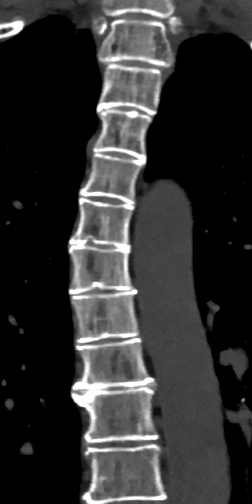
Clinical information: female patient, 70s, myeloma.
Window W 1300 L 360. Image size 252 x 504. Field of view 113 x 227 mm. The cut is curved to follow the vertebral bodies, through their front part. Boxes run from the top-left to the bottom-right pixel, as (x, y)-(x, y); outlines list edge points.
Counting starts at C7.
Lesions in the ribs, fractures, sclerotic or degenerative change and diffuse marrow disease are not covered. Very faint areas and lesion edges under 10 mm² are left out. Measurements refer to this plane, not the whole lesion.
Spine CT, coronal reformat, virtual monoenergetic reconstruction at 40 keV; non-contrast, dual-layer spectral CT.
Levels shown: C7 to T10.
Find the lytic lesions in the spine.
Focal osteolytic lesion, 5 by 3 mm, at (112, 41)-(118, 51). 14 by 6 mm focal osteolytic lesion, at (154, 30)-(167, 58). Focal osteolytic lesion, 6 by 4 mm, seen as 2 separate areas, of which the first was measured, (121, 71)-(131, 80) and (136, 73)-(143, 83). 5 by 3 mm focal osteolytic lesion, at (146, 93)-(152, 103). 10 by 4 mm focal osteolytic lesion, at (112, 122)-(120, 143). 8 by 4 mm focal osteolytic lesion, at (91, 182)-(109, 190). 7 by 5 mm focal osteolytic lesion, at (84, 225)-(98, 236). 9 by 4 mm focal osteolytic lesion, at (86, 254)-(96, 273). 12 by 6 mm focal osteolytic lesion, at (95, 301)-(111, 327). 15 by 11 mm focal osteolytic lesion, at (110, 350)-(134, 378). 15 by 7 mm focal osteolytic lesion, at (104, 462)-(121, 491).
In all, eleven focal osteolytic lesions on this image.